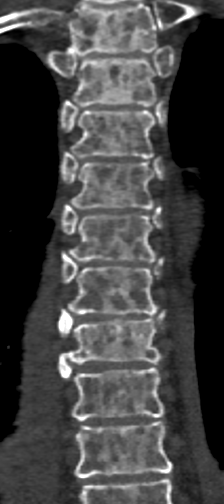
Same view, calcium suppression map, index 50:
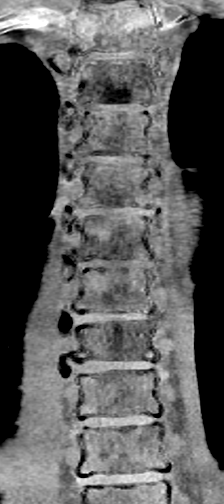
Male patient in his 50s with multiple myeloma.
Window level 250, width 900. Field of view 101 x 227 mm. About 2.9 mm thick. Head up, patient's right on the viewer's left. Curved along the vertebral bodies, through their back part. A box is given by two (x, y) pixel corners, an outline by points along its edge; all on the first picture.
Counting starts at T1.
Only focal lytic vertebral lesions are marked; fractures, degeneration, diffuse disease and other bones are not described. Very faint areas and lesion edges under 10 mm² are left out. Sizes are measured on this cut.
First image: coronal reconstruction of a spine CT, conventional reconstruction; unenhanced low-dose dual-energy scan.
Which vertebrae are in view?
The image shows T1 to T10.
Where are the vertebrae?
T1: (68, 4)-(155, 55); T2: (74, 59)-(155, 105); T3: (72, 111)-(153, 158); T4: (72, 162)-(152, 209); T5: (71, 215)-(155, 261); T6: (68, 267)-(156, 313); T7: (69, 319)-(160, 362); T8: (72, 368)-(164, 419); T9: (76, 423)-(172, 478); T10: (80, 479)-(172, 503)
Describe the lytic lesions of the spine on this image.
- Focal lytic lesion, 6 by 4 mm, at (80, 39)-(92, 50).
- Focal lytic lesion, 8 by 5 mm, at (82, 20)-(94, 35).
- Focal lytic lesion, 7 by 4 mm, at (119, 34)-(130, 46).
- Focal lytic lesion, 7 by 5 mm, seen as 2 separate areas, of which the first was measured, (136, 17)-(150, 28) and (125, 23)-(134, 30).
- Focal lytic lesion, 8 by 3 mm, seen as 2 separate areas, of which the first was measured, (110, 67)-(117, 83) and (83, 66)-(91, 76).
- Focal lytic lesion, 18 by 9 mm, seen as 2 separate areas, of which the first was measured, outline (100, 117) (104, 119) (105, 126) (109, 129) (109, 133) (101, 135) (102, 146) (93, 148) (89, 152) (80, 151) (81, 146) (92, 146) (87, 143) (87, 140) (91, 136) (91, 128) (96, 125) (95, 122) and (123, 121)-(147, 151).
- Focal lytic lesion, 8 by 6 mm, seen as 3 separate areas, of which the first was measured, (95, 168)-(111, 180), (136, 192)-(147, 203) and (131, 169)-(140, 183).
- Focal lytic lesion, 16 by 8 mm, seen as 4 separate areas, of which the first was measured, outline (115, 220) (121, 220) (123, 223) (122, 226) (113, 227) (111, 229) (112, 233) (106, 240) (100, 240) (97, 234) (89, 234) (92, 230) (89, 225) (95, 225) (100, 228) (102, 224), (123, 216)-(143, 241), (133, 244)-(146, 255) and (108, 247)-(118, 258).
- Focal lytic lesion, 18 by 11 mm, at (78, 274)-(107, 309).
- Focal lytic lesion, 16 by 8 mm, seen as 2 separate areas, of which the first was measured, (129, 274)-(147, 308) and (112, 295)-(127, 308).
- Focal lytic lesion, 6 by 4 mm, at (93, 341)-(102, 354).
- Focal lytic lesion, 5 by 3 mm, seen as 2 separate areas, of which the first was measured, (123, 339)-(132, 346) and (123, 328)-(130, 335).
- Focal lytic lesion, 10 by 6 mm, seen as 4 separate areas, of which the first was measured, (83, 378)-(97, 399), (102, 383)-(117, 402), (146, 398)-(157, 412) and (83, 402)-(94, 412).
- Focal lytic lesion, 5 by 3 mm, at (127, 402)-(133, 411).
- Focal lytic lesion, 15 by 11 mm, seen as 3 separate areas, of which the first was measured, (81, 442)-(105, 472), (109, 434)-(128, 455) and (145, 457)-(164, 466).
- Focal lytic lesion, partly visible, seen as 2 separate areas, (135, 485)-(166, 503) and (89, 487)-(130, 503).